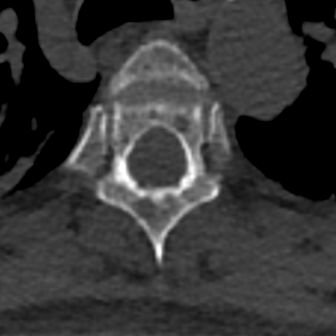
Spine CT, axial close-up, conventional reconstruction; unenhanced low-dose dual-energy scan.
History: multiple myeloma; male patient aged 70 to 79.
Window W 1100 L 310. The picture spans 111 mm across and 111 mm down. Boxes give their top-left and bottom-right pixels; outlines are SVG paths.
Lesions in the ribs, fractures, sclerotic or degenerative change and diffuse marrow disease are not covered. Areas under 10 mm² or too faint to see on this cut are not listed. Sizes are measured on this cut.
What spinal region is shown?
Region: thoracic spine.
The slice cuts parts of T4 and T5.
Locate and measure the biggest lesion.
Focal lytic lesion, 6 by 4 mm, at x1=176 y1=116 x2=187 y2=130.